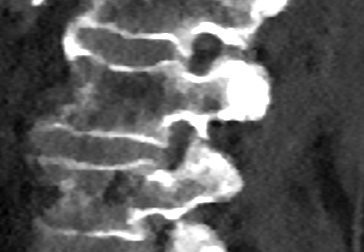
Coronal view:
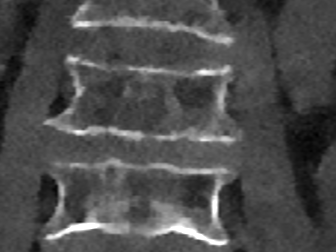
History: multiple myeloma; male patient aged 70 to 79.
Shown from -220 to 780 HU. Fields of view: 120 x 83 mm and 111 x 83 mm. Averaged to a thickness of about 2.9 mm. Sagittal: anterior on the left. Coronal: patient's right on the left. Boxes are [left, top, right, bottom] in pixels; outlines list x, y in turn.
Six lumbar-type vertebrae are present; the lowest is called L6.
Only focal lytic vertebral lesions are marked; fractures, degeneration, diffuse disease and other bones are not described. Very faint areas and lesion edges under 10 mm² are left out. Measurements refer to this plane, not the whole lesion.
Spine CT, one level in sagittal and coronal reformats, 40 keV virtual monoenergetic image; unenhanced low-dose dual-energy scan.
Lumbar spine.
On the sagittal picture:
| Label | Size on this cut | Position |
|---|---|---|
| osteolytic lesion | 23 x 13 mm | seen as 2 separate areas, of which the first was measured, [100, 72, 162, 114] and [124, 112, 135, 121] |
| osteolytic lesion | 12 x 9 mm | [103, 172, 134, 204] |
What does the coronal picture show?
| Label | Size on this cut | Position |
|---|---|---|
| osteolytic lesion | 14 x 10 mm | [174, 78, 212, 109] |
| osteolytic lesion | 18 x 9 mm | seen as 3 separate areas, of which the first was measured, [126, 172, 153, 222], [64, 176, 90, 222] and [180, 175, 211, 207] |